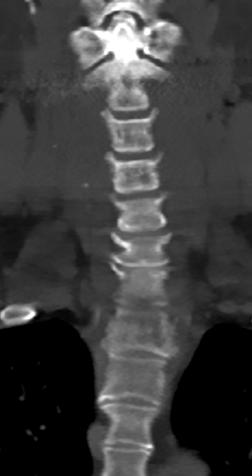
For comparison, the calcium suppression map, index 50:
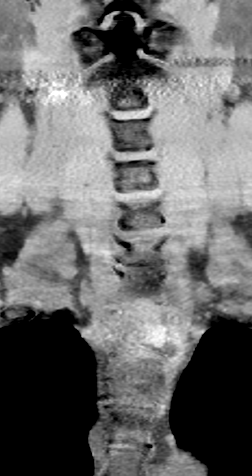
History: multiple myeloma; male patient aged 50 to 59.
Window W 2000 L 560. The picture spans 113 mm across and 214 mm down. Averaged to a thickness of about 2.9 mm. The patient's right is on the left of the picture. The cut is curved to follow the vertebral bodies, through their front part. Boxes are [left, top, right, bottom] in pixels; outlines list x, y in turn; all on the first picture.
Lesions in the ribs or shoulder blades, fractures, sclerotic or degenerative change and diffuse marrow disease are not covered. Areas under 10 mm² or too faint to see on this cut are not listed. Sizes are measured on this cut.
Top picture: coronal reconstruction of a spine CT, monoenergetic 40 keV image; unenhanced low-dose dual-energy scan.
Levels shown: C1 to T4.
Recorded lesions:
Focal lytic lesion, 0.6 x 0.4 cm, at [122, 78, 132, 89]. 0.7 x 0.3 cm focal lytic lesion, at [126, 169, 132, 184]. 0.6 x 0.3 cm focal lytic lesion, at [137, 175, 149, 182].
Summary: three focal lytic lesions.